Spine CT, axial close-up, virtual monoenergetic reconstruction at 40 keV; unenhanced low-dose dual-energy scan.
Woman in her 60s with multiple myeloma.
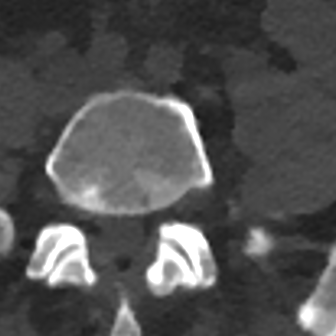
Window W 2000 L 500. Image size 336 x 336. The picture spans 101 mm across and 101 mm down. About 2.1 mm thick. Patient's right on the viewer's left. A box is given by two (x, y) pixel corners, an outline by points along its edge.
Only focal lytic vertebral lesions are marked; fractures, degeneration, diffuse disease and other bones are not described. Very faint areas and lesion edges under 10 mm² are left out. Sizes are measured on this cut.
Region: lumbar spine.
The slice passes through L5.
L5 lies at (46, 90)-(211, 294).
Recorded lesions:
No lytic lesion was outlined on this cut.